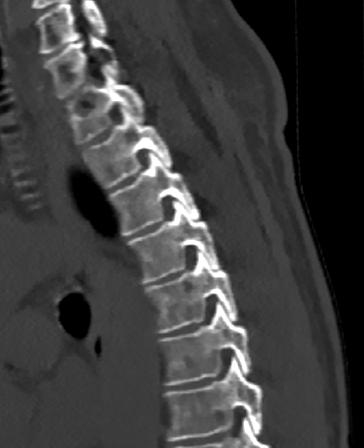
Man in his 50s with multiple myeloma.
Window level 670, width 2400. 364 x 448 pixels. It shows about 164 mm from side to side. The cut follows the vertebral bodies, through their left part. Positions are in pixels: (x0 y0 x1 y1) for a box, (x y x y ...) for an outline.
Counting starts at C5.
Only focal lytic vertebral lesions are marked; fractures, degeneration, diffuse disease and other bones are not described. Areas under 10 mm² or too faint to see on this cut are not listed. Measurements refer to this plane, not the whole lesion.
Sagittal CT reformat of the spine, 40 keV virtual monoenergetic image; non-contrast, dual-layer spectral CT.
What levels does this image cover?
The image shows C5 to T8.
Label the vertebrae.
C5: (32 0 68 8); C6: (36 0 106 53); C7: (44 36 117 97); T1: (66 68 144 143); T2: (84 108 171 187); T3: (110 153 198 233); T4: (130 201 217 283); T5: (147 252 235 331); T6: (160 304 250 384); T7: (166 358 261 440); T8: (173 418 269 447)
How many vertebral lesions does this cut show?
Eight focal lytic lesions.
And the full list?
- Focal lytic lesion, 12 by 5 mm, at (45 20 57 45).
- Focal lytic lesion, 10 by 6 mm, at (58 65 72 81).
- Focal lytic lesion, 7 by 4 mm, at (79 100 94 108).
- Focal lytic lesion, 5 by 3 mm, at (107 167 115 177).
- Focal lytic lesion, 8 by 4 mm, at (168 306 176 324).
- Focal lytic lesion, 6 by 4 mm, at (184 281 192 292).
- Focal lytic lesion, 6 by 4 mm, at (184 356 194 367).
- Focal lytic lesion, 5 by 4 mm, at (216 411 224 420).